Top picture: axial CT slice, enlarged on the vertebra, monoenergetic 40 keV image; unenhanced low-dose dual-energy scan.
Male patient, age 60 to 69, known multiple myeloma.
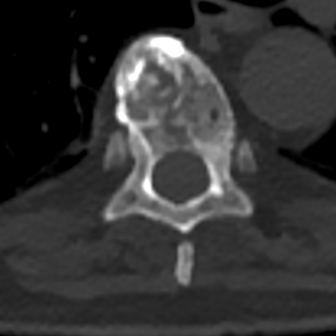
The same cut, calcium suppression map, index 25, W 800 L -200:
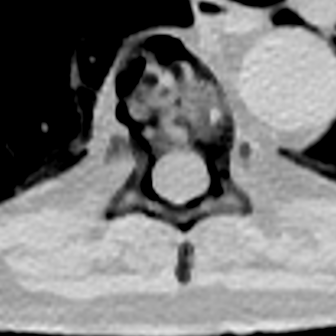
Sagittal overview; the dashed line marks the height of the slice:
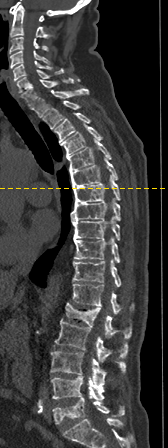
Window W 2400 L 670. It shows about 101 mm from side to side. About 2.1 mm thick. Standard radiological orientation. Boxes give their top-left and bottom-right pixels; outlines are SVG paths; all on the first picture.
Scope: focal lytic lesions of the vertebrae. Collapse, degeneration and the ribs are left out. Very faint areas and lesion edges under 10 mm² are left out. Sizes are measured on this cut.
Levels in the slice: T6 and T7.
Vertebra: x1=103 y1=38 x2=252 y2=232.
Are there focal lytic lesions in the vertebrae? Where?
Lytic lesion, 12 x 8 mm, outline M152 65L167 71L173 77L177 85V96L174 100L171 98V88L166 86L157 92L160 104L156 105L153 102L155 89L161 85V81L158 71L150 69Z.